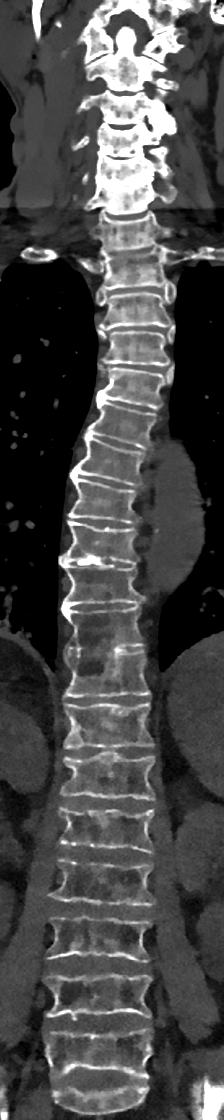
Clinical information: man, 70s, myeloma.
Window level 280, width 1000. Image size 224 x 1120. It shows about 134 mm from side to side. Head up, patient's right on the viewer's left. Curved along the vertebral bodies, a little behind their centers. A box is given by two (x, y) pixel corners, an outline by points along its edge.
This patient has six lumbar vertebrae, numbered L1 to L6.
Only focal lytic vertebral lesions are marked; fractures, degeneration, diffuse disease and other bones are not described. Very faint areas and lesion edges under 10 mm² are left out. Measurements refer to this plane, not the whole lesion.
Coronal reconstruction of a spine CT, virtual monoenergetic reconstruction at 40 keV; low-dose technique without contrast.
The image shows C1 to L6.
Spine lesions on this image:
6 x 2 mm osteolytic lesion, at (99, 100)-(108, 103). Osteolytic lesion, 9 x 5 mm, at (144, 255)-(158, 263). Osteolytic lesion, 5 x 3 mm, at (149, 382)-(156, 387). 21 x 16 mm osteolytic lesion, outline (86, 615) (95, 615) (107, 622) (99, 626) (92, 625) (84, 629) (94, 637) (103, 636) (95, 644) (82, 645) (79, 642) (78, 631) (81, 628) (81, 623) (84, 621) (84, 617). 17 x 12 mm osteolytic lesion, at (78, 656)-(104, 675). 7 x 5 mm osteolytic lesion, at (97, 777)-(108, 784). Osteolytic lesion, 13 x 10 mm, at (127, 776)-(145, 793). Osteolytic lesion, 13 x 9 mm, seen as 2 separate areas, of which the first was measured, (70, 815)-(90, 829) and (87, 826)-(100, 831). 10 x 5 mm osteolytic lesion, at (120, 817)-(136, 825). 12 x 8 mm osteolytic lesion, at (120, 870)-(139, 884). 16 x 12 mm osteolytic lesion, seen as 4 separate areas, of which the first was measured, (120, 925)-(139, 951), (58, 924)-(73, 953), (97, 939)-(103, 946) and (84, 928)-(88, 937). 22 x 14 mm osteolytic lesion, at (60, 981)-(93, 1005). Osteolytic lesion, 15 x 9 mm, at (120, 980)-(135, 1003). Osteolytic lesion, 17 x 8 mm, at (117, 1038)-(141, 1057).
In all, 14 osteolytic lesions on this image.